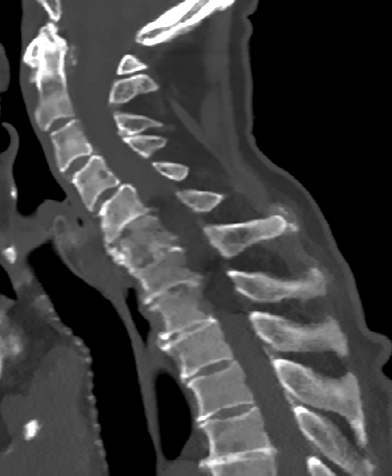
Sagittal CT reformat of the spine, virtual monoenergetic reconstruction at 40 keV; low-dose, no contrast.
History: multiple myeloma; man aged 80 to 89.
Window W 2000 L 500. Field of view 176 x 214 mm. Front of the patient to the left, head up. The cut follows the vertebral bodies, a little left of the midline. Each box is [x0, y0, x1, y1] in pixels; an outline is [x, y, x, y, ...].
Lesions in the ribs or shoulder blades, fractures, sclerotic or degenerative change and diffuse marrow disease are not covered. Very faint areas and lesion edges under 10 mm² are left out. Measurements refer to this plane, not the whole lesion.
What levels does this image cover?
The image shows C1 to T5.
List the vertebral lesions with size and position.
No lytic lesion is recorded on this cut.